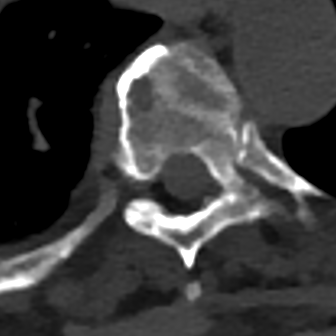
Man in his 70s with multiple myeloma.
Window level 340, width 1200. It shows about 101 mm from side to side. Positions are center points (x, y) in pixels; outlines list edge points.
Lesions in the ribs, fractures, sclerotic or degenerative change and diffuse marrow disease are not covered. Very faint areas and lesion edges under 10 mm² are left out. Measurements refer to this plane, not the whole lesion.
Axial CT slice, enlarged on the vertebra, monoenergetic 40 keV image; unenhanced low-dose dual-energy scan.
Thoracic spine.
Levels in the slice: T5 and T6.
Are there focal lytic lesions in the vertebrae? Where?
- 1.1 x 0.7 cm osteolytic lesion, at center (140, 95).